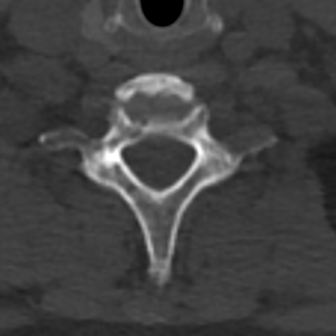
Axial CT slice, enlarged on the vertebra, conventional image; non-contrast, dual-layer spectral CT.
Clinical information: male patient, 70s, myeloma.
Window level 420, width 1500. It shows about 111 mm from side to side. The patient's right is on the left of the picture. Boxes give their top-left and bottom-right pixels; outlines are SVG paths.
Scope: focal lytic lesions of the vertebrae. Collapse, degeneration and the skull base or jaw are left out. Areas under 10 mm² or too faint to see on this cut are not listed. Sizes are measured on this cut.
Cervical spine.
The slice cuts parts of C6 and C7.
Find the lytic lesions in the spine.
No focal lytic lesion is marked on this image.